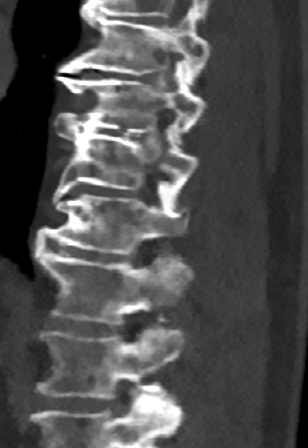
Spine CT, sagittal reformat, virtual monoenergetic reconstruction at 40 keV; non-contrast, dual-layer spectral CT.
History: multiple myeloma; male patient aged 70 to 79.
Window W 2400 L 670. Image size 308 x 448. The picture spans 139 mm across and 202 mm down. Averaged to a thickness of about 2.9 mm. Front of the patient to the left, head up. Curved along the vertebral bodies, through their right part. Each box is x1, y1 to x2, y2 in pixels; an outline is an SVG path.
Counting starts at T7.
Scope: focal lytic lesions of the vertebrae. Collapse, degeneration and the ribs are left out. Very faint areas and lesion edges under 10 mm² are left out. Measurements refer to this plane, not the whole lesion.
Levels shown: T7 to L2.
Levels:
T7: x1=84 y1=0 x2=208 y2=18
T8: x1=60 y1=9 x2=208 y2=82
T9: x1=60 y1=61 x2=204 y2=142
T10: x1=54 y1=124 x2=197 y2=206
T11: x1=36 y1=183 x2=189 y2=254
T12: x1=38 y1=250 x2=191 y2=323
L1: x1=36 y1=327 x2=182 y2=435
L2: x1=30 y1=393 x2=180 y2=447
Recorded lesions:
Partly visible osteolytic lesion, at x1=136 y1=0 x2=163 y2=11. 8 x 5 mm osteolytic lesion, at x1=153 y1=49 x2=163 y2=64. Osteolytic lesion, 5 x 3 mm, at x1=90 y1=165 x2=96 y2=175. 7 x 5 mm osteolytic lesion, at x1=75 y1=418 x2=89 y2=428.
In all, four osteolytic lesions on this image.